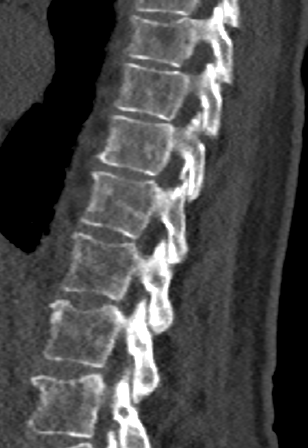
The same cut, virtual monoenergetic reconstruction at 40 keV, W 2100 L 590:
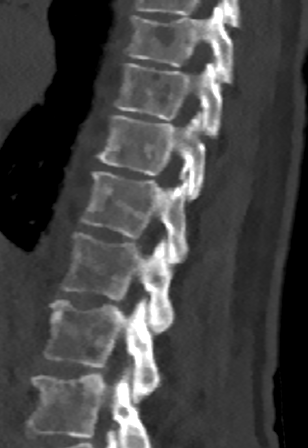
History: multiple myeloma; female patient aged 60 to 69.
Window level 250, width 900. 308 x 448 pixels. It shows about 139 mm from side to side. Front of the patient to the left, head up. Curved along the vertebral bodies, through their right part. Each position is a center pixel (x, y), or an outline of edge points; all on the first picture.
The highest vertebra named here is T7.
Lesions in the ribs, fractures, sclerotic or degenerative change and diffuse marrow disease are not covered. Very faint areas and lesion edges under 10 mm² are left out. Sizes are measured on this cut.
First image: sagittal reconstruction of a spine CT, conventional image; low-dose, no contrast.
Levels shown: T7 to L3.
Findings:
11 x 9 mm osteolytic lesion, outline (158, 26) (173, 29) (174, 37) (168, 46) (164, 46) (162, 42) (151, 34) (151, 28). Osteolytic lesion, 11 x 5 mm, at center (75, 318).
Total: two osteolytic lesions.